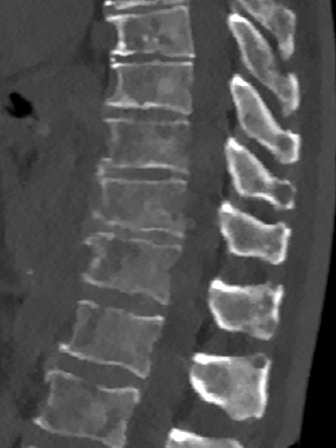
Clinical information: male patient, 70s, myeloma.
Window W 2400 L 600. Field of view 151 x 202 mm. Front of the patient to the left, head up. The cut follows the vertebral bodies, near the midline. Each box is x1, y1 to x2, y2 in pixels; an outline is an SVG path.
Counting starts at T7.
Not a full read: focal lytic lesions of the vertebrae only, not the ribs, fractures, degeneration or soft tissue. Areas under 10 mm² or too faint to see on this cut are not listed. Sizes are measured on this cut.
Sagittal CT reformat of the spine, monoenergetic 40 keV image; unenhanced low-dose dual-energy scan.
Levels shown: T7 to L2.
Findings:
- Osteolytic lesion, 13 by 7 mm, seen as 2 separate areas, of which the first was measured, x1=125 y1=22 x2=143 y2=48 and x1=152 y1=19 x2=158 y2=30.
- Osteolytic lesion, 8 by 6 mm, at x1=156 y1=125 x2=171 y2=138.
- Osteolytic lesion, 8 by 7 mm, at x1=276 y1=186 x2=290 y2=201.
- Osteolytic lesion, 15 by 12 mm, outline M114 240L129 242L137 245L139 248L136 255H133L132 252L125 253L119 259L121 267L117 270L111 265V261L107 256L109 244Z.
- Osteolytic lesion, 14 by 5 mm, at x1=77 y1=319 x2=95 y2=346.